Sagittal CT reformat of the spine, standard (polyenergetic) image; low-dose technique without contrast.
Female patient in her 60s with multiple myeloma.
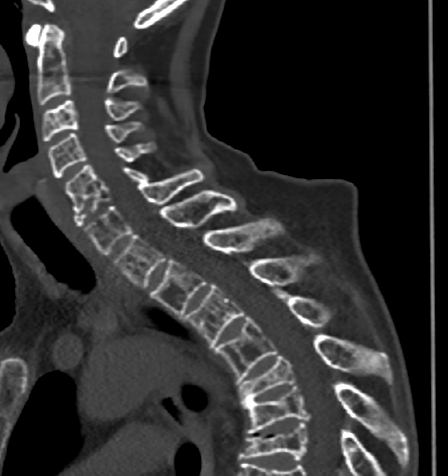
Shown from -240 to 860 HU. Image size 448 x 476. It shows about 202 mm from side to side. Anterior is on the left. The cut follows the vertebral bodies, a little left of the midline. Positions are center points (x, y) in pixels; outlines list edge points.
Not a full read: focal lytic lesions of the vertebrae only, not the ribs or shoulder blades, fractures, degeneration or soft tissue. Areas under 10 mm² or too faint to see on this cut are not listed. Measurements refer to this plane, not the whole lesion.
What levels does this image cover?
The image shows C1 to T8.
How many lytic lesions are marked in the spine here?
Nine lytic lesions.
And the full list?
- 10 x 6 mm lytic lesion, in 2 parts (size of the first), center (52, 58) and center (51, 74).
- 12 x 8 mm lytic lesion, in 2 parts (size of the first), center (105, 233) and center (116, 221).
- 7 x 4 mm lytic lesion, at center (200, 210).
- 12 x 9 mm lytic lesion, at center (172, 296).
- 7 x 4 mm lytic lesion, at center (213, 318).
- 17 x 12 mm lytic lesion, outline (246, 344) (255, 345) (260, 350) (260, 354) (254, 359) (245, 360) (240, 353) (239, 360) (245, 367) (243, 371) (241, 371) (224, 349) (227, 346) (239, 349).
- 6 x 2 mm lytic lesion, at center (261, 384).
- 5 x 3 mm lytic lesion, at center (292, 406).
- 6 x 5 mm lytic lesion, at center (292, 442).